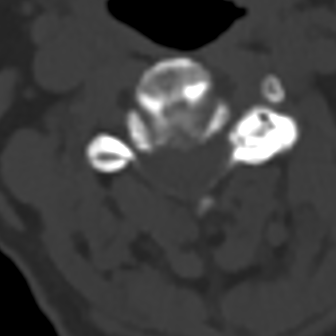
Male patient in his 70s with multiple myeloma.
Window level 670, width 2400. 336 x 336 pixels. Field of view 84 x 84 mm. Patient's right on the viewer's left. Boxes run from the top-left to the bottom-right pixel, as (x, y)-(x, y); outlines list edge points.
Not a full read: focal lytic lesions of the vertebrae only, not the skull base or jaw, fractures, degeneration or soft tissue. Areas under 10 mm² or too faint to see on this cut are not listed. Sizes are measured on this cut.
Axial CT of the spine, zoomed in, virtual monoenergetic reconstruction at 40 keV; low-dose technique without contrast.
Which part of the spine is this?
The slice lies in the cervical spine.
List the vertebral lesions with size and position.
No focal lytic lesion is marked on this image.